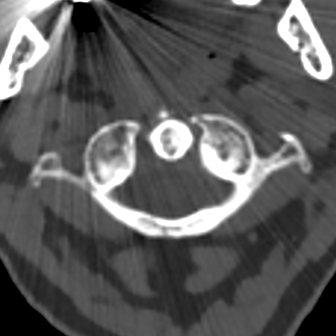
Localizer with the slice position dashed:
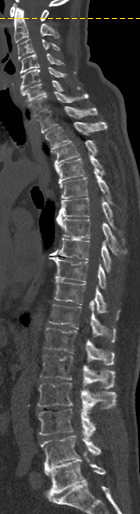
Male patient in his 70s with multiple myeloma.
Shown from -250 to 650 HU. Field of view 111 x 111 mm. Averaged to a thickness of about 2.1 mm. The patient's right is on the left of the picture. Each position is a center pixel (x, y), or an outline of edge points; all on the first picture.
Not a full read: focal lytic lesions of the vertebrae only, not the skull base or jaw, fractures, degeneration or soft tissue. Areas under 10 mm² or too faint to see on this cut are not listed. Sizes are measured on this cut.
First image: axial CT slice, enlarged on the vertebra, virtual monoenergetic reconstruction at 80 keV; low-dose, no contrast.
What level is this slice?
The slice cuts parts of C1 and C2.
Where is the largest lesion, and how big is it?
No focal lytic lesion is marked on this image.